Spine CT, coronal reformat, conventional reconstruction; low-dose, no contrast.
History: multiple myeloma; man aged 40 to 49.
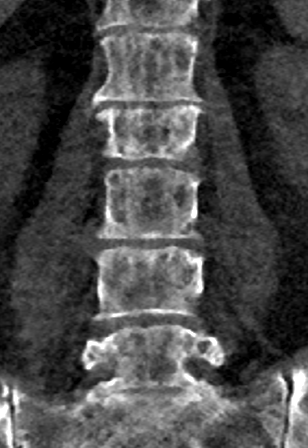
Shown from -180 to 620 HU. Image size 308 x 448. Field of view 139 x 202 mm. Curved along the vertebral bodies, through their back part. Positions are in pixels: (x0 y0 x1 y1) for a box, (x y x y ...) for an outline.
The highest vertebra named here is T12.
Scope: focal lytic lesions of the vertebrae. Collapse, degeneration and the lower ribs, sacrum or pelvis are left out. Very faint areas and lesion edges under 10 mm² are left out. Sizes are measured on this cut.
The image shows T12 to L5.
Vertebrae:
T12: (98 0 199 28)
L1: (93 33 198 103)
L2: (98 106 201 159)
L3: (98 169 199 237)
L4: (95 247 203 319)
L5: (80 326 225 388)
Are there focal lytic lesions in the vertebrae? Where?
- 0.6 x 0.3 cm focal osteolytic lesion, at (129 66 138 76).
- 0.8 x 0.3 cm focal osteolytic lesion, at (115 120 122 136).
- 0.8 x 0.5 cm focal osteolytic lesion, at (114 208 125 222).
- 0.6 x 0.5 cm focal osteolytic lesion, at (174 193 186 205).
- 1.2 x 0.7 cm focal osteolytic lesion, at (124 283 149 301).
- 0.8 x 0.5 cm focal osteolytic lesion, at (182 267 192 284).
- 2.4 x 1.5 cm focal osteolytic lesion, outline (165 335 169 336 166 339 166 353 164 356 175 370 168 373 161 381 150 380 149 373 145 372 142 376 144 382 140 381 135 372 137 365 147 367 150 365 150 361 144 360 143 355 147 354 151 356 155 353 158 354 160 352 159 346 165 340).
- 0.5 x 0.4 cm focal osteolytic lesion, at (200 342 208 352).